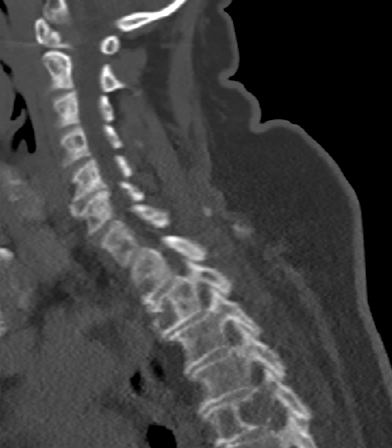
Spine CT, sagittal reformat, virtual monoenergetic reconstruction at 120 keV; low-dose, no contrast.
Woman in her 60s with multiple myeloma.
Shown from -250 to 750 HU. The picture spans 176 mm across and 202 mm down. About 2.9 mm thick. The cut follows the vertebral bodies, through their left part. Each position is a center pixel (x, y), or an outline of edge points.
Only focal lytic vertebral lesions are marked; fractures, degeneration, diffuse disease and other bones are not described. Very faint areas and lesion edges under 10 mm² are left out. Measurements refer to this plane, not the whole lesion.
The image shows C1 to T6.
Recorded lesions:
| Label | Size on this cut | Position |
|---|---|---|
| lytic lesion | 5 mm | center (126, 245) |
| lytic lesion | 7 mm | center (146, 285) |
| lytic lesion | 11 mm | center (167, 314) |
| lytic lesion | 8 mm | center (203, 346) |
| lytic lesion | 8 mm | center (224, 368) |
| lytic lesion | 15 mm | seen as 2 separate areas, of which the first was measured, center (253, 408) and center (228, 423) |